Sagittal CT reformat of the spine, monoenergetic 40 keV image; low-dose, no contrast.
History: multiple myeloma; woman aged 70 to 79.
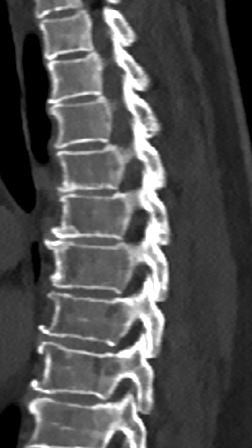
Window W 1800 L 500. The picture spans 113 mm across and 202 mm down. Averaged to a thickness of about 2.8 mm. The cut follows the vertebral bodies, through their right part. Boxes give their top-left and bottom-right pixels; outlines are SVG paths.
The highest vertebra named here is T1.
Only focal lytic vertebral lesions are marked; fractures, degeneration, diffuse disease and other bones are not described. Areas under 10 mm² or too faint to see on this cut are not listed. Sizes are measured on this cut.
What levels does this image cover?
The image shows T1 to T10.
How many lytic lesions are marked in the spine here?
Six osteolytic lesions.
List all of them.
Osteolytic lesion, 15 mm, at x1=72 y1=199 x2=91 y2=231.
Osteolytic lesion, 15 mm, at x1=66 y1=248 x2=81 y2=280.
Osteolytic lesion, 9 mm, at x1=105 y1=303 x2=120 y2=316.
Osteolytic lesion, 7 mm, at x1=51 y1=350 x2=63 y2=361.
Osteolytic lesion, 8 mm, at x1=93 y1=358 x2=101 y2=374.
Osteolytic lesion, 5 mm, at x1=64 y1=411 x2=71 y2=420.